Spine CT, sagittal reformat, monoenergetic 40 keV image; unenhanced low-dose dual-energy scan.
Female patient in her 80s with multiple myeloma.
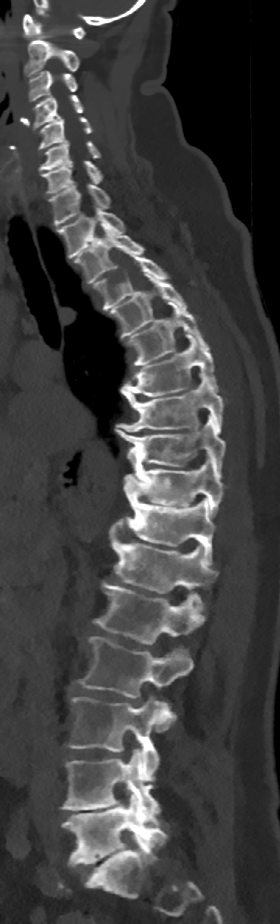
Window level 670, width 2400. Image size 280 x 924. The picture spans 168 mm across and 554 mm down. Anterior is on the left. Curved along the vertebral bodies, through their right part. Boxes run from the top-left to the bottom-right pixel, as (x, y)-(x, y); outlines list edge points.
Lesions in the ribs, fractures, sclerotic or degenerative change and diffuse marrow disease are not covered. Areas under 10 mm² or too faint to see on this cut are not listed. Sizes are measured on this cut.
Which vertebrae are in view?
Vertebrae in view: C1 to L5.
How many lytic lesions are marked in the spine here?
One focal osteolytic lesion.
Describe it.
- 1.9 x 1.3 cm focal osteolytic lesion, outline (115, 269) (122, 270) (124, 280) (122, 282) (117, 283) (111, 288) (116, 293) (116, 297) (111, 298) (107, 291) (107, 287) (109, 285) (109, 278) (103, 277) (103, 274) (105, 272).